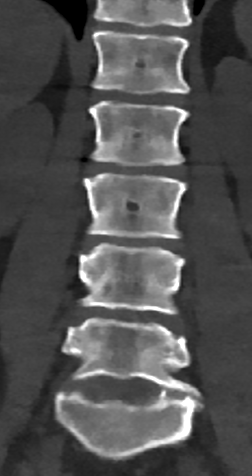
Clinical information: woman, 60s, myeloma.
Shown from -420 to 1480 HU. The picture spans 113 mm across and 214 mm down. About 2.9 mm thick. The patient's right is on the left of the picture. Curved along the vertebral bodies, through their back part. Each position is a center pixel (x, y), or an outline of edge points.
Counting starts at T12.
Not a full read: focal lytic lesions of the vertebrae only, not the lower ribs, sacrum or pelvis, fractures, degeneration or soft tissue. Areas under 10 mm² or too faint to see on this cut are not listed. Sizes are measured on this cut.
Coronal CT reformat of the spine, 40 keV virtual monoenergetic image; low-dose, no contrast.
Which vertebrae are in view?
Levels shown: T12 to L5.
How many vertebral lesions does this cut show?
One osteolytic lesion.
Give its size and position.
5 x 2 mm osteolytic lesion, at center (170, 59).